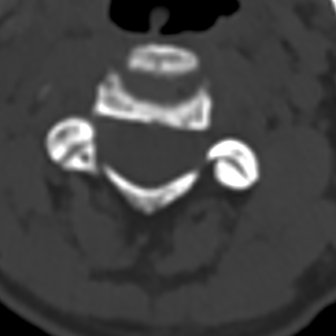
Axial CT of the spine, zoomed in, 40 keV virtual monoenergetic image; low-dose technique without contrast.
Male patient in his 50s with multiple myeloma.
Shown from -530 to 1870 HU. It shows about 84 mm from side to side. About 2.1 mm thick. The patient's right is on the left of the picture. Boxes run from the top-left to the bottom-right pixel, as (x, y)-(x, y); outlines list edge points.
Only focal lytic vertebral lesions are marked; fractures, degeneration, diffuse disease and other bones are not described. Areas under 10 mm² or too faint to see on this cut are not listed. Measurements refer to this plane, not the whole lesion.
Cervical spine.
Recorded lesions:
No lytic lesion was outlined on this cut.